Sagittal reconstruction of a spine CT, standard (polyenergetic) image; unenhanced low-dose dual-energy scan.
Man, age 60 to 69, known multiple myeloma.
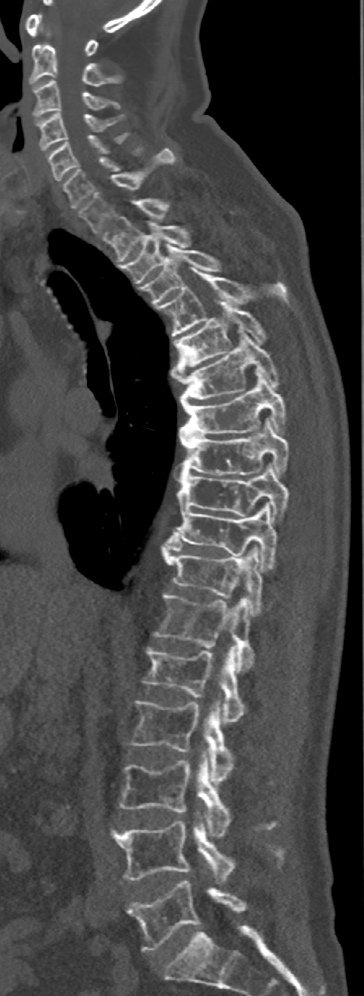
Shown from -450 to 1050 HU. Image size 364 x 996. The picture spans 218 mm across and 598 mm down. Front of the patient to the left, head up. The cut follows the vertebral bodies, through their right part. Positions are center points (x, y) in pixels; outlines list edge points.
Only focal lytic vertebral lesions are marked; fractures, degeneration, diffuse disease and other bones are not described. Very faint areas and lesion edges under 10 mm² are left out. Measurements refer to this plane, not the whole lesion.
Levels shown: C1 to L5.
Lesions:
[{"label": "lytic lesion", "size": "0.7 x 0.4 cm", "location": "center (45, 92)"},
{"label": "lytic lesion", "size": "0.7 x 0.4 cm", "location": "center (58, 157)"},
{"label": "lytic lesion", "size": "0.5 x 0.3 cm", "location": "in 2 parts (size of the first), center (81, 180) and center (72, 189)"},
{"label": "lytic lesion", "size": "1.0 x 0.6 cm", "location": "in 2 parts (size of the first), center (99, 206) and center (91, 218)"},
{"label": "lytic lesion", "size": "0.6 x 0.4 cm", "location": "center (120, 224)"},
{"label": "lytic lesion", "size": "0.5 x 0.3 cm", "location": "center (150, 247)"},
{"label": "lytic lesion", "size": "0.8 x 0.7 cm", "location": "center (158, 289)", "density": "about 40 HU inside"},
{"label": "lytic lesion", "size": "0.8 x 0.6 cm", "location": "center (183, 319)"},
{"label": "lytic lesion", "size": "1.7 x 0.7 cm", "location": "center (191, 306)", "density": "about 20 HU inside"},
{"label": "lytic lesion", "size": "0.5 x 0.5 cm", "location": "center (217, 382)"},
{"label": "lytic lesion", "size": "2.2 x 1.3 cm", "location": "outline (237, 402) (241, 403) (246, 409) (249, 409) (250, 411) (246, 413) (239, 413) (236, 418) (236, 421) (232, 423) (228, 428) (221, 428) (216, 421) (216, 412) (218, 409) (221, 409) (224, 412) (229, 406)", "density": "about 60 HU inside"},
{"label": "lytic lesion", "size": "3.6 x 1.6 cm", "location": "outline (212, 444) (214, 445) (214, 453) (220, 445) (234, 445) (234, 450) (237, 454) (242, 454) (251, 462) (255, 461) (258, 464) (251, 470) (245, 471) (238, 462) (233, 463) (229, 457) (226, 457) (226, 470) (220, 468) (206, 468) (203, 465) (203, 460) (200, 455)", "density": "about 10 HU inside"},
{"label": "lytic lesion", "size": "2.6 x 1.6 cm", "location": "in 2 parts (size of the first), outline (202, 480) (208, 482) (219, 482) (223, 487) (232, 490) (236, 497) (233, 503) (230, 506) (227, 504) (221, 505) (222, 503) (220, 501) (211, 505) (202, 505) (198, 503) (195, 499) (195, 488) and center (243, 498)", "density": "about -10 HU inside"},
{"label": "lytic lesion", "size": "2.1 x 1.3 cm", "location": "in 2 parts (size of the first), center (209, 529) and center (239, 535)", "density": "about 0 HU inside"},
{"label": "lytic lesion", "size": "1.1 x 0.9 cm", "location": "in 2 parts (size of the first), center (191, 567) and center (215, 577)", "density": "about 20 HU inside"},
{"label": "lytic lesion", "size": "2.1 x 1.3 cm", "location": "in 2 parts (size of the first), center (206, 625) and center (189, 607)", "density": "about 30 HU inside"},
{"label": "lytic lesion", "size": "1.2 x 0.6 cm", "location": "center (163, 670)", "density": "about 50 HU inside"},
{"label": "lytic lesion", "size": "1.5 x 1.2 cm", "location": "center (193, 669)", "density": "about -20 HU inside"},
{"label": "lytic lesion", "size": "2.3 x 1.4 cm", "location": "center (171, 723)", "density": "about -30 HU inside"},
{"label": "lytic lesion", "size": "3.2 x 2.1 cm", "location": "outline (133, 769) (147, 774) (151, 779) (159, 776) (167, 778) (171, 775) (173, 779) (168, 788) (171, 793) (176, 795) (176, 799) (175, 800) (168, 791) (162, 791) (159, 788) (158, 802) (141, 802) (137, 804) (136, 795) (138, 791) (131, 783) (133, 779) (131, 771)", "density": "about -20 HU inside"},
{"label": "lytic lesion", "size": "3.1 x 2.2 cm", "location": "outline (143, 833) (154, 840) (161, 838) (163, 835) (167, 836) (168, 845) (171, 848) (171, 852) (176, 856) (177, 864) (156, 865) (146, 869) (141, 868) (141, 865) (133, 856) (133, 842) (136, 835)", "density": "about -10 HU inside"},
{"label": "lytic lesion", "size": "1.8 x 1.2 cm", "location": "in 2 parts (size of the first), center (171, 912) and center (152, 929)", "density": "about -20 HU inside"}]